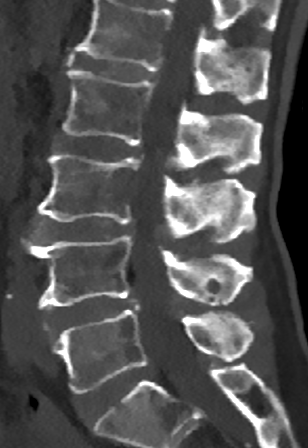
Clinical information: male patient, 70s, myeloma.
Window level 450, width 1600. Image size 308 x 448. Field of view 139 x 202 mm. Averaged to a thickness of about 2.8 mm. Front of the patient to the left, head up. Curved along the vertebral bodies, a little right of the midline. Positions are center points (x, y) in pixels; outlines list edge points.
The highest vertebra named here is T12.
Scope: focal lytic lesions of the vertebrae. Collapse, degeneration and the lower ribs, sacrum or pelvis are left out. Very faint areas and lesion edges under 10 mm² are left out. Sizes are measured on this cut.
Sagittal reconstruction of a spine CT, 40 keV virtual monoenergetic image; unenhanced low-dose dual-energy scan.
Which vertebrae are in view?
The image shows T12 to L5.
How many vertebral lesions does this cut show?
Two lytic lesions.
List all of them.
- 1.7 x 0.9 cm lytic lesion, at center (122, 186).
- 0.6 x 0.4 cm lytic lesion, at center (213, 286).